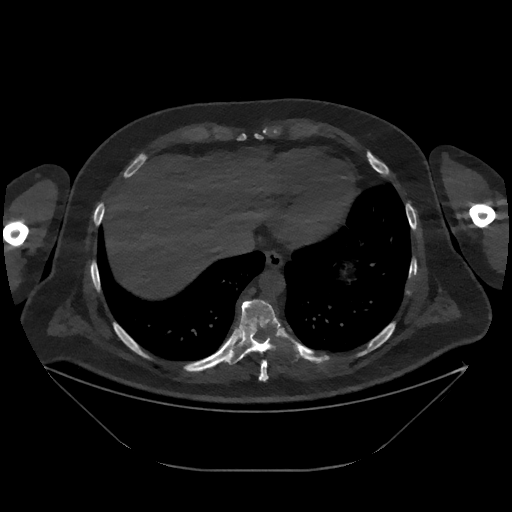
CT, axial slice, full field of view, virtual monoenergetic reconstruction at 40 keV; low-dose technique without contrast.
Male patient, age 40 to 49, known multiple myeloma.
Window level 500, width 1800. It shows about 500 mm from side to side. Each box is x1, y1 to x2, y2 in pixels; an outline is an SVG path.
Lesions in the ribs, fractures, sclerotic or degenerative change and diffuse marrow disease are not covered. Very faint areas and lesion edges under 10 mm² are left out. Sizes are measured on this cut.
The slice lies in the thoracic spine.
The vertebra's cross-section is at x1=227 y1=300 x2=280 y2=363.
Findings:
2.6 x 1.6 cm osteolytic lesion, at x1=257 y1=322 x2=276 y2=343.